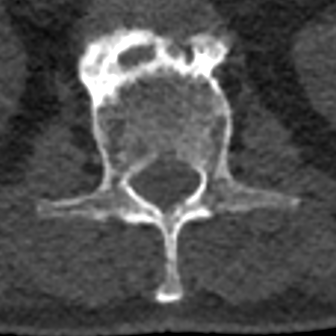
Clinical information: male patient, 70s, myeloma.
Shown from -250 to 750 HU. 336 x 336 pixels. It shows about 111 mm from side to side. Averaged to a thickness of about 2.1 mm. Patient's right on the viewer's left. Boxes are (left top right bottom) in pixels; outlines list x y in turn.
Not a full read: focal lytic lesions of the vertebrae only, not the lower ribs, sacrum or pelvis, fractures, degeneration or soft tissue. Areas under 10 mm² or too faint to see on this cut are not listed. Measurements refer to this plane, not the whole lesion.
Axial CT of the spine, zoomed in, conventional image; low-dose, no contrast.
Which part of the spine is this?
The slice lies in the lumbar spine.
This is L1.
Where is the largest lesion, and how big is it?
1.6 x 0.4 cm focal osteolytic lesion, at (109 119 122 165).
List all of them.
- 1.6 x 0.4 cm focal osteolytic lesion, at (109 119 122 165).
- 0.5 x 0.4 cm focal osteolytic lesion, at (132 141 146 156).
- 0.5 x 0.3 cm focal osteolytic lesion, at (212 122 223 136).